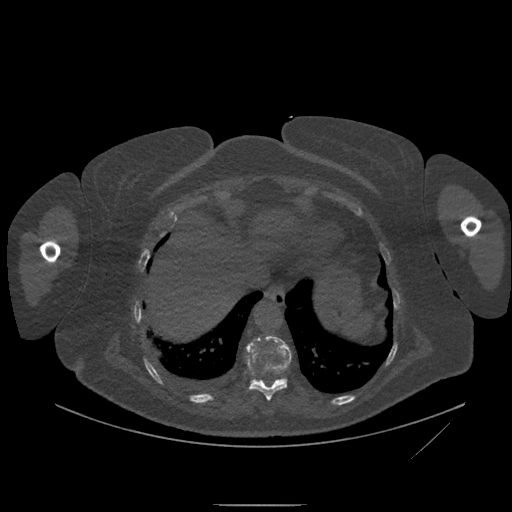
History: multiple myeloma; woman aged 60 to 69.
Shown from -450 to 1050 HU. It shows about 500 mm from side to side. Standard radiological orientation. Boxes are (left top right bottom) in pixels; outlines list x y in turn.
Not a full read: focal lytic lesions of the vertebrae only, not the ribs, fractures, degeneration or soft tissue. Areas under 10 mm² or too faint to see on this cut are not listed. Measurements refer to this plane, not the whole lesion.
Transverse CT image of the body, conventional reconstruction; low-dose technique without contrast.
The slice lies in the thoracic spine.
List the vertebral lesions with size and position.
| Label | Size on this cut | Position |
|---|---|---|
| focal osteolytic lesion | 27 by 18 mm | (253 338 280 356) |